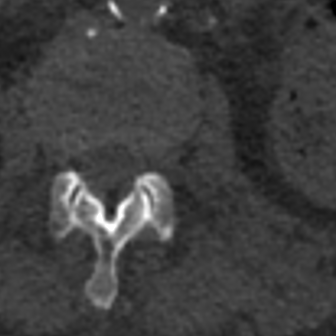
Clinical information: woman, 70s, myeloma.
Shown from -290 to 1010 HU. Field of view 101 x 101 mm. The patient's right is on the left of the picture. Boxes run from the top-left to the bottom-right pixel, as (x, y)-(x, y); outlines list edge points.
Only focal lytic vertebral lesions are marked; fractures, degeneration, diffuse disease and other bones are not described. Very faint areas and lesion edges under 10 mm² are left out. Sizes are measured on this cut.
Axial CT of the spine, zoomed in, conventional image; unenhanced low-dose dual-energy scan.
Lumbar spine.
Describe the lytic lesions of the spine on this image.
No lytic lesion was outlined on this cut.